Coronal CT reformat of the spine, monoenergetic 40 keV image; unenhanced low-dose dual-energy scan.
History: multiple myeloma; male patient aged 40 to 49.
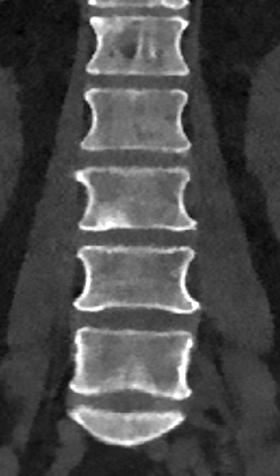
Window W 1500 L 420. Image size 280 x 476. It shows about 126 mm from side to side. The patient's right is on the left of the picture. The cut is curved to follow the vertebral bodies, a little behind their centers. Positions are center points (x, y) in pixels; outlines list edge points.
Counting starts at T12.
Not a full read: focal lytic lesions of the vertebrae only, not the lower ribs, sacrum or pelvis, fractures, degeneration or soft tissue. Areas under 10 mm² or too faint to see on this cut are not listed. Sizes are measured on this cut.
Vertebrae in view: T12 to L5.
Spine lesions on this image:
| Label | Size on this cut | Position |
|---|---|---|
| lytic lesion | 1.4 x 1.0 cm | center (126, 44) |